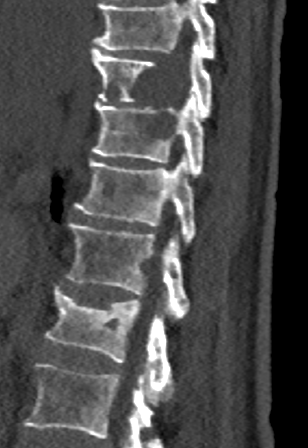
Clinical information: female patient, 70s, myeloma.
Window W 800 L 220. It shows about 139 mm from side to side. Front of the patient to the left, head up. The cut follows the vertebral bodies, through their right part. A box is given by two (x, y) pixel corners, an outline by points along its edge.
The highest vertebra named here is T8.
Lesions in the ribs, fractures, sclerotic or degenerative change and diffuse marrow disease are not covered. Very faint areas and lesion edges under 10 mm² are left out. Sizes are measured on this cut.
Sagittal CT reformat of the spine, conventional image; non-contrast, dual-layer spectral CT.
Vertebrae in view: T8 to L2.
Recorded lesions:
5 x 4 mm lytic lesion, at (122, 19)-(130, 29).
6 x 3 mm lytic lesion, at (153, 31)-(162, 41).
32 x 15 mm lytic lesion, in 2 parts (size of the first), outline (159, 61) (187, 61) (189, 84) (187, 86) (155, 87) (150, 93) (150, 98) (147, 99) (132, 97) (120, 80) (135, 79) (145, 68) (156, 67) (156, 62) and (105, 80)-(119, 103).
18 x 13 mm lytic lesion, at (135, 112)-(173, 141).
9 x 6 mm lytic lesion, at (103, 179)-(115, 197).
15 x 8 mm lytic lesion, at (81, 241)-(97, 273).
6 x 4 mm lytic lesion, at (107, 319)-(117, 329).